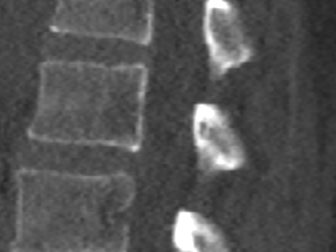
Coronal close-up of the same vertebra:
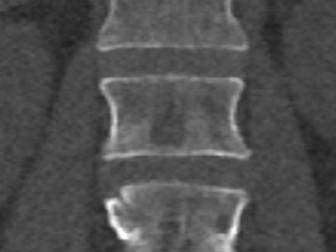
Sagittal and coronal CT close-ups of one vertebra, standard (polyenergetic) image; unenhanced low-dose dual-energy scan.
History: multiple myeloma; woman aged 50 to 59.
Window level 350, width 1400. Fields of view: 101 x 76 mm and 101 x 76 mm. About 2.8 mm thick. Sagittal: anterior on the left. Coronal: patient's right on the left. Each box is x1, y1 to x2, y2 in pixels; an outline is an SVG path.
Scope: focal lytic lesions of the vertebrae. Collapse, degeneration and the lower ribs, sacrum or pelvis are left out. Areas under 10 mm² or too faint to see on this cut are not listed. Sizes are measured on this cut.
Lumbar spine.
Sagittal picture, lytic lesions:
12 x 9 mm lytic lesion, at x1=105 y1=98 x2=136 y2=137.
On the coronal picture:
12 x 10 mm lytic lesion, at x1=151 y1=110 x2=184 y2=146.
8 x 4 mm lytic lesion, at x1=200 y1=96 x2=223 y2=115.
4 x 3 mm lytic lesion, at x1=215 y1=216 x2=226 y2=230.
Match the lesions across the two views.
The lesion at x1=105 y1=98 x2=136 y2=137 (sagittal) is the one at x1=151 y1=110 x2=184 y2=146 (coronal): 9 mm front to back, 10 mm side to side, 12 mm tall.